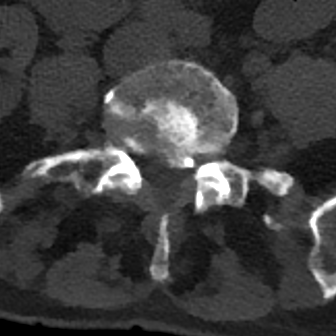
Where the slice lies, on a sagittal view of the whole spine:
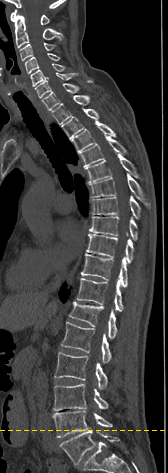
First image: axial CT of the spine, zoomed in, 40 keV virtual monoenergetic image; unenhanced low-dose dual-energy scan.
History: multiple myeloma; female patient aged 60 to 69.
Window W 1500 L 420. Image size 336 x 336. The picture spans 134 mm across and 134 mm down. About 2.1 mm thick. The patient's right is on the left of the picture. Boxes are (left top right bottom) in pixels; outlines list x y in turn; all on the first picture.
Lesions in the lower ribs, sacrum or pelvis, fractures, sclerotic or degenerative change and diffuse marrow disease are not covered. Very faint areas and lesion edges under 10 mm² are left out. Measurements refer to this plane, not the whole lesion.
The slice cuts parts of L4 and L5.
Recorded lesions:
No lytic lesion was outlined on this cut.